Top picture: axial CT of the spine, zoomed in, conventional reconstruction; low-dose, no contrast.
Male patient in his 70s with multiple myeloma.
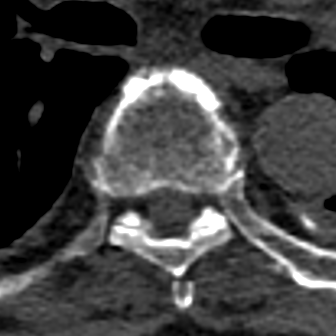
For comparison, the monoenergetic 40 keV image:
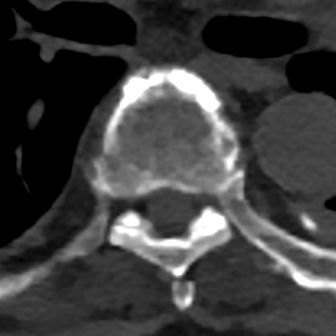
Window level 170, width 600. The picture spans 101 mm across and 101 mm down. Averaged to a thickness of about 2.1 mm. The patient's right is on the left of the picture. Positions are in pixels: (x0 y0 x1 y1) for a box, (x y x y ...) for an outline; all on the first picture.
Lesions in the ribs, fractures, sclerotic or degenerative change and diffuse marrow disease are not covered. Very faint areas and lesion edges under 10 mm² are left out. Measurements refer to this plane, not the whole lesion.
Thoracic spine.
The vertebra's cross-section is at (97 70 236 277).
Recorded lesions:
No lytic lesion is recorded on this cut.